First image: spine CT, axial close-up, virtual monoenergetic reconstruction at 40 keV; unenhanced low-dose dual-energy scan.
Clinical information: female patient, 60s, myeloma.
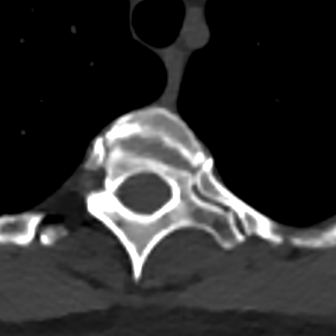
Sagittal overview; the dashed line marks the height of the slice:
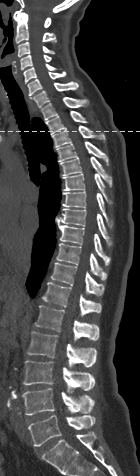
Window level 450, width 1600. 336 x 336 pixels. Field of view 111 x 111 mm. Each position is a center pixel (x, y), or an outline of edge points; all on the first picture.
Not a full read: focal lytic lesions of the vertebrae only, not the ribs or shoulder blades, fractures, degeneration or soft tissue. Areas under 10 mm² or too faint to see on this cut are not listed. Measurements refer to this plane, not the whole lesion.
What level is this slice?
Levels in the slice: T2, T3 and T4.
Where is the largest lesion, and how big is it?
No lytic lesion was outlined on this cut.